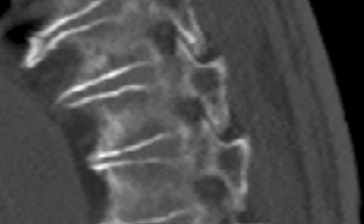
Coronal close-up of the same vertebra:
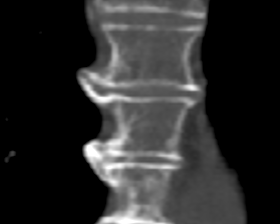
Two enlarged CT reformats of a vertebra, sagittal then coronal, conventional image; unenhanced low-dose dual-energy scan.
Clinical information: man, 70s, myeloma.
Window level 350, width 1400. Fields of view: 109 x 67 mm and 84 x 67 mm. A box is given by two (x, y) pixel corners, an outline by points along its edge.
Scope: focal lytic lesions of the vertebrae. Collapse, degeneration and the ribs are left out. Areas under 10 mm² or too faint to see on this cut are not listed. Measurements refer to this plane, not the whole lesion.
Thoracic spine.
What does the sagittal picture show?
No focal lytic lesion is marked on this image.
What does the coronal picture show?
- Partly shown lytic lesion, at (169, 0)-(185, 8).